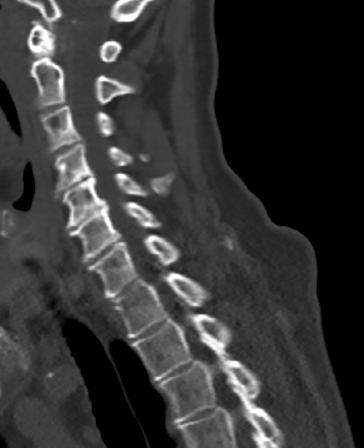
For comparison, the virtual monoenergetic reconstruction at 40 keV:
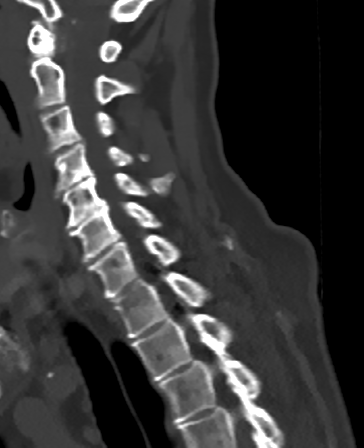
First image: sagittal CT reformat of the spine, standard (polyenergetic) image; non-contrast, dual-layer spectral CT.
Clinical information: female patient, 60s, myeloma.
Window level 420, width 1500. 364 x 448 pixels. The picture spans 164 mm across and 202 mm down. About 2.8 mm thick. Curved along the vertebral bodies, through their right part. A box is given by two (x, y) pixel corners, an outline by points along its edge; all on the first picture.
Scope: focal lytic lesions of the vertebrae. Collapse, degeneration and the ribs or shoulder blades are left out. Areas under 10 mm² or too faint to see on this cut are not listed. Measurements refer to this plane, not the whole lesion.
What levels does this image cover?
Levels shown: C1 to T4.
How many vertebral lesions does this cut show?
Two focal lytic lesions.
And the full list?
- Focal lytic lesion, 0.6 x 0.3 cm, at (51, 116)-(58, 127).
- Focal lytic lesion, 1.0 x 0.7 cm, at (177, 381)-(197, 397).